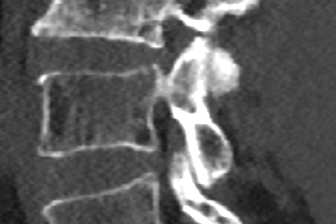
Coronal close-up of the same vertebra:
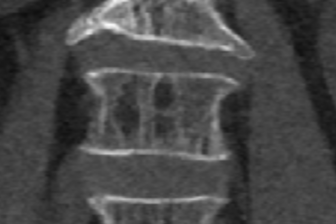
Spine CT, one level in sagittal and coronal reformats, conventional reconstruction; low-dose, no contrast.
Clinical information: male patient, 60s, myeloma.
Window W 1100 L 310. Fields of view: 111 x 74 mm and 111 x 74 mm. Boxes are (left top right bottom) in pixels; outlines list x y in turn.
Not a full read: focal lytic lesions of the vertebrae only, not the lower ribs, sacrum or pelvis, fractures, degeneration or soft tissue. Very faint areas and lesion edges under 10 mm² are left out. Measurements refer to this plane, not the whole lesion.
Region: lumbar spine.
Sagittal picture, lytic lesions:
| Label | Size on this cut | Position |
|---|---|---|
| osteolytic lesion | partly shown | (185 0 202 14) |
| osteolytic lesion | 16 x 6 mm | (50 93 69 140) |
| osteolytic lesion | 6 x 5 mm | (135 128 149 143) |
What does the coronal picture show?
| Label | Size on this cut | Position |
|---|---|---|
| osteolytic lesion | 10 x 5 mm | (149 4 165 33) |
| osteolytic lesion | 8 x 4 mm | (103 122 115 144) |
| osteolytic lesion | 15 x 8 mm | (113 92 139 138) |
| osteolytic lesion | 9 x 6 mm | in 2 parts (size of the first), (155 82 174 108) and (155 115 168 137) |
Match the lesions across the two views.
The lesion at (50 93 69 140) (sagittal) is the one at (113 92 139 138) (coronal): 6 mm front to back, 9 mm side to side, 16 mm tall.